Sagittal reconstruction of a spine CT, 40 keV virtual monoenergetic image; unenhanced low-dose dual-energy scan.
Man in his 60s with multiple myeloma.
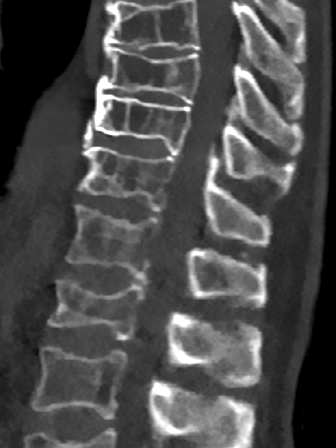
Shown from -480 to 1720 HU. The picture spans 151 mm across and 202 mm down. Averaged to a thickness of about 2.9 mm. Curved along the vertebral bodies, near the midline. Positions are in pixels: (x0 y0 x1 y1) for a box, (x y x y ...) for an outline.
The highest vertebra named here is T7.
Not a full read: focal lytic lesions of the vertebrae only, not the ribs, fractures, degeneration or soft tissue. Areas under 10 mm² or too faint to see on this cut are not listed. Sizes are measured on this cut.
Levels shown: T7 to L3.
Levels:
T7: (254 0 305 62); T8: (104 0 303 115); T9: (98 46 301 153); T10: (84 88 294 191); T11: (78 147 269 245); T12: (67 205 266 306); L1: (48 281 261 385); L2: (32 347 255 447); L3: (24 429 116 447)
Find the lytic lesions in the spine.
| Finding | Size | Location |
|---|---|---|
| lytic lesion | 19 mm | in 2 parts (size of the first), (160 6 190 43) and (121 11 157 41) |
| lytic lesion | 23 mm | in 2 parts (size of the first), (119 55 164 86) and (178 60 194 86) |
| lytic lesion | 14 mm | in 2 parts (size of the first), (130 106 153 132) and (110 102 125 129) |
| lytic lesion | 14 mm | in 2 parts (size of the first), (119 161 138 190) and (97 153 116 174) |
| lytic lesion | 15 mm | (147 163 168 191) |
| lytic lesion | 17 mm | (82 218 102 254) |
| lytic lesion | 4 mm | (145 228 151 236) |
| lytic lesion | 8 mm | in 2 parts (size of the first), (67 294 81 310) and (86 309 96 315) |
| lytic lesion | 7 mm | (197 339 209 349) |
| lytic lesion | 24 mm | in 2 parts (size of the first), (45 352 77 401) and (96 364 114 405) |
| lytic lesion | partly shown | (32 437 44 447) |